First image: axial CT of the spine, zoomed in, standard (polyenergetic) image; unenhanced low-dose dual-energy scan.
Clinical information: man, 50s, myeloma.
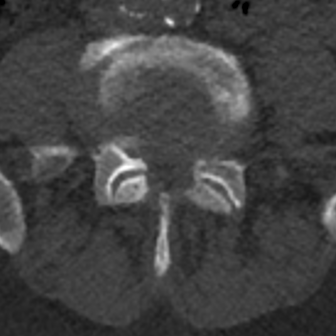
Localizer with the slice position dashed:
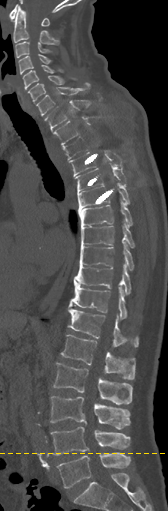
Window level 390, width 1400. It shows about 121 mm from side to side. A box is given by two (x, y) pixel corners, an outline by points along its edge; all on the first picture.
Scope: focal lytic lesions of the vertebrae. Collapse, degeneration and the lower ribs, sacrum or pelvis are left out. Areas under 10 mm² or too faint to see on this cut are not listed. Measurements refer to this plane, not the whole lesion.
Levels in the slice: L4 and L5.
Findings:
No focal lytic lesion is marked on this image.